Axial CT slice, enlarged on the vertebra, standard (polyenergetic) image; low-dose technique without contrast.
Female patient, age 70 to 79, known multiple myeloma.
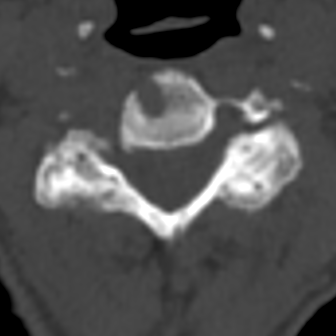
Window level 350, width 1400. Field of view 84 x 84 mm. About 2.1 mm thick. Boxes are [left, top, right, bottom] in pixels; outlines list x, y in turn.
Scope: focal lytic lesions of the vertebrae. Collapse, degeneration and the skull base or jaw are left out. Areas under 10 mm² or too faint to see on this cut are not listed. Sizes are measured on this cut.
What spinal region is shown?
Region: cervical spine.
The slice cuts parts of C4 and C5.
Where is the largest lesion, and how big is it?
- 10 mm lytic lesion, at [138, 79, 164, 117].